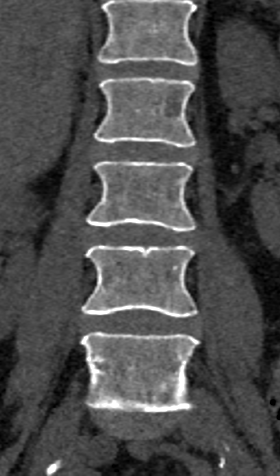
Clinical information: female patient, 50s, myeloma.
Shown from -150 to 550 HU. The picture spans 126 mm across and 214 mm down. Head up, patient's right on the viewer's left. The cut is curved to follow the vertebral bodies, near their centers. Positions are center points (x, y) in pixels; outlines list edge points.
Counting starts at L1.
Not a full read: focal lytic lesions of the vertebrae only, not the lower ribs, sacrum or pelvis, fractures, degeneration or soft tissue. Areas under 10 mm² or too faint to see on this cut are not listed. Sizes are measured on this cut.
Coronal reconstruction of a spine CT, conventional reconstruction; non-contrast, dual-layer spectral CT.
Vertebrae in view: L1 to L5.
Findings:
Focal osteolytic lesion, 1.0 x 0.6 cm, at center (173, 106); attenuation near 70 HU. 0.5 x 0.4 cm focal osteolytic lesion, at center (119, 369).
Total: two focal osteolytic lesions. The largest measures 1.0 x 0.6 cm.